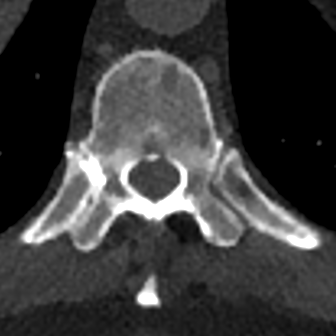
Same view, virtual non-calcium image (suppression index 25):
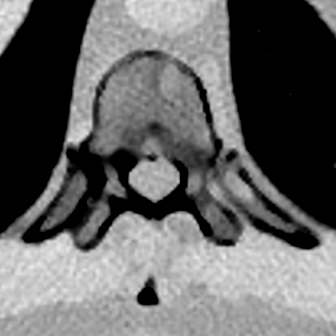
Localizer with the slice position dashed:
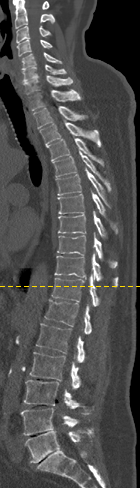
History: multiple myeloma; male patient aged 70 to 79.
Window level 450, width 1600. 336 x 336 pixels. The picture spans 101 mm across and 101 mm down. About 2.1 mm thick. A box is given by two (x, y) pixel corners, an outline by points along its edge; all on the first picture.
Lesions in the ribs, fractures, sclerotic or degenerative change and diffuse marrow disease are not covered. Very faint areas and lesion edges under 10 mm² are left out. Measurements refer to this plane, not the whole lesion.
Top picture: axial CT of the spine, zoomed in, 40 keV virtual monoenergetic image; low-dose, no contrast.
The slice cuts parts of T10 and T11.
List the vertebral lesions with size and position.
8 mm focal osteolytic lesion, at (161, 64)-(176, 89).
5 mm focal osteolytic lesion, at (200, 129)-(209, 144).